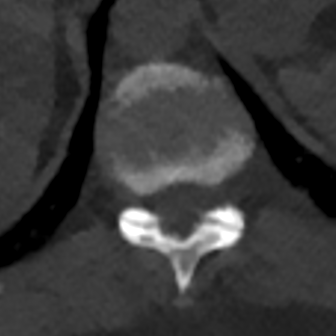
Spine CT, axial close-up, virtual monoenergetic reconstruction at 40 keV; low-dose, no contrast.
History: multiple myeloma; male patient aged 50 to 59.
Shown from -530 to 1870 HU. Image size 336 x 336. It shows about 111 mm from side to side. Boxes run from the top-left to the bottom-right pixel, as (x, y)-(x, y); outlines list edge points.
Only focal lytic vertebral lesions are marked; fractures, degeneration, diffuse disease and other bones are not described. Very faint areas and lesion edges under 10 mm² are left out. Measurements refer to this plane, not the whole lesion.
Region: thoracic spine.
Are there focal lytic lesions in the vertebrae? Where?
No lytic lesion was outlined on this cut.